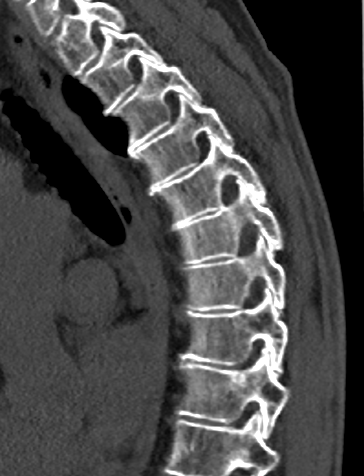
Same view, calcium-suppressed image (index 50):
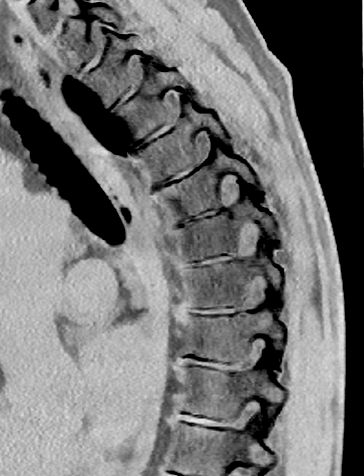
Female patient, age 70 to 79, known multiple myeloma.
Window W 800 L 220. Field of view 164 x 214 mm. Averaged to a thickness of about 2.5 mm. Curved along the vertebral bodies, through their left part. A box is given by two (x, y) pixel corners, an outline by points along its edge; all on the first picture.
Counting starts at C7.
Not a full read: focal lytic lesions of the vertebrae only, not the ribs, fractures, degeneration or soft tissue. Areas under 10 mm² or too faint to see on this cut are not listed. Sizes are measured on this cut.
First image: spine CT, sagittal reformat, conventional image; non-contrast, dual-layer spectral CT.
The image shows C7 to T10.
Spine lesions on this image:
Focal osteolytic lesion, 10 x 4 mm, at (65, 48)-(78, 65). 10 x 7 mm focal osteolytic lesion, at (99, 80)-(118, 97).
Summary: two focal osteolytic lesions.